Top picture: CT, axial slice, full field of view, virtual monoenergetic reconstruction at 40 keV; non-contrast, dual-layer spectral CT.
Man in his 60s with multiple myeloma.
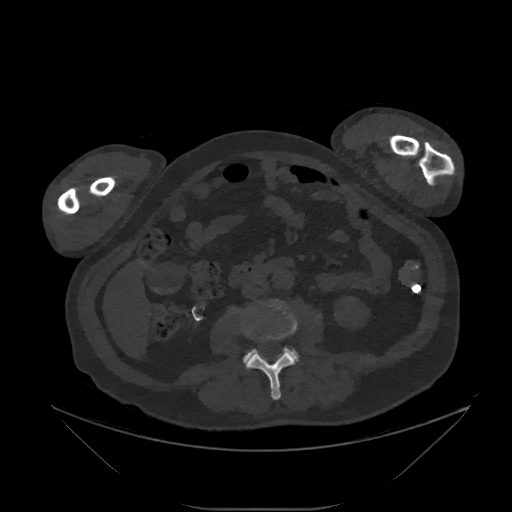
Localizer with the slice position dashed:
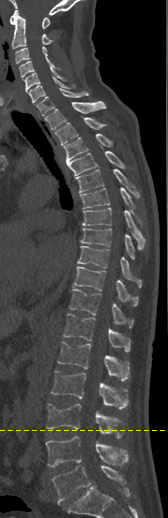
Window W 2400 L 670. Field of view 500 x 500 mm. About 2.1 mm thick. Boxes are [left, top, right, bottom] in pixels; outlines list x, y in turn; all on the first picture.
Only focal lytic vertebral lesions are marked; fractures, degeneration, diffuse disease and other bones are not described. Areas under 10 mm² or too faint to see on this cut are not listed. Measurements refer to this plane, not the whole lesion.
Levels in the slice: L3 and L4.
L3 lies at [247, 352, 294, 399].
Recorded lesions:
No focal lytic lesion is marked on this image.